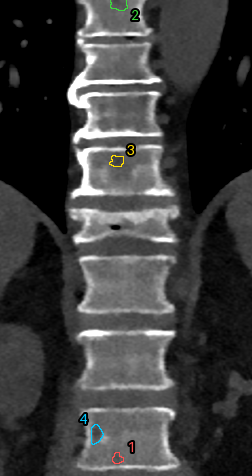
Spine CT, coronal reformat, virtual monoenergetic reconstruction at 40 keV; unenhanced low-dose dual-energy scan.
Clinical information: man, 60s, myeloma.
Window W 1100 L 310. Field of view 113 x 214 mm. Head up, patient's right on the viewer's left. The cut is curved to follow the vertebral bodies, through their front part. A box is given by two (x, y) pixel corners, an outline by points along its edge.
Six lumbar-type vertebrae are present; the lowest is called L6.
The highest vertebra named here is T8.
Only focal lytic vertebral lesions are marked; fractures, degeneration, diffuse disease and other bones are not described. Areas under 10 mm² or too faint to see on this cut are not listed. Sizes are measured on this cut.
Levels shown: T8 to L3.
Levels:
T8: (78, 0)-(150, 36); T9: (69, 43)-(159, 95); T10: (69, 92)-(161, 139); T11: (72, 146)-(171, 196); T12: (70, 207)-(178, 242); L1: (78, 256)-(174, 313); L2: (77, 331)-(174, 389); L3: (77, 408)-(178, 469)
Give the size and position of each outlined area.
1. Focal lytic lesion, 4 mm, at (113, 453)-(122, 462).
2. Focal lytic lesion, partly visible, at (111, 0)-(126, 9).
3. Focal lytic lesion, 6 mm, at (110, 156)-(122, 165).
4. Focal lytic lesion, 8 mm, at (92, 425)-(102, 443).